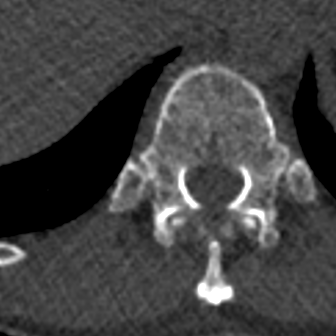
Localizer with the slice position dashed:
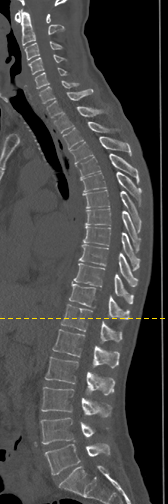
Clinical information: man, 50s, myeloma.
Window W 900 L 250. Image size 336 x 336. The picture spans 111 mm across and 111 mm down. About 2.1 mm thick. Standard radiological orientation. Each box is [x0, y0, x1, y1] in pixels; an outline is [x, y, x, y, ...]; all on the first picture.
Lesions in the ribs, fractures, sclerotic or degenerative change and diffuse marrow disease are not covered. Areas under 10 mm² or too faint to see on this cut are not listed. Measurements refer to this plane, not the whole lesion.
First image: spine CT, axial close-up, conventional image; non-contrast, dual-layer spectral CT.
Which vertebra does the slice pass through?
Levels in the slice: T11 and T12.
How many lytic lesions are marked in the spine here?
Two osteolytic lesions.
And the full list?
- 9 x 4 mm osteolytic lesion, at [206, 131, 219, 158].
- 8 x 5 mm osteolytic lesion, at [212, 76, 230, 94].